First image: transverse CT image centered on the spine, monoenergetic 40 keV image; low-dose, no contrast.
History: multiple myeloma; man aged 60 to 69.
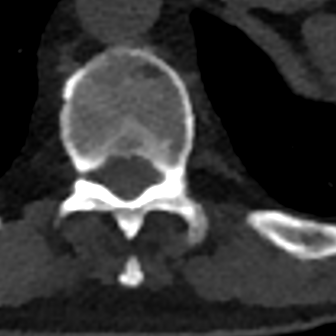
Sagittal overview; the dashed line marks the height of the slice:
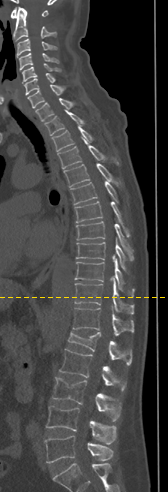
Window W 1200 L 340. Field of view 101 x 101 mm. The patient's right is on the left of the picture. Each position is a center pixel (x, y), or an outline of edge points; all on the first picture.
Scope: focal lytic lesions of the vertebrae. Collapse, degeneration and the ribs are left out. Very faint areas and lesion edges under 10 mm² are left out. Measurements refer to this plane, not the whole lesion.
The slice cuts parts of T10 and T11.
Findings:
Osteolytic lesion, 0.8 x 0.4 cm, at center (149, 70).
In all, one osteolytic lesion on this image.